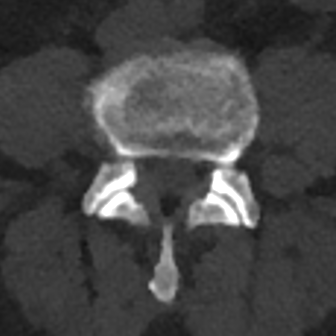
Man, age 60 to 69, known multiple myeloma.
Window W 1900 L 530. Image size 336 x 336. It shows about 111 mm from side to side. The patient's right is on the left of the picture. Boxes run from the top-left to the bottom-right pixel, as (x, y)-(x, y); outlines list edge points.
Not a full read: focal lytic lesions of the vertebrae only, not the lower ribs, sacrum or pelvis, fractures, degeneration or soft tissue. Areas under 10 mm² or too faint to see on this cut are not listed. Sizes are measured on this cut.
Axial CT slice, enlarged on the vertebra, 40 keV virtual monoenergetic image; low-dose technique without contrast.
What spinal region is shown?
Region: lumbar spine.
The vertebra's cross-section is at (81, 53)-(259, 227).
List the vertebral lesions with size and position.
No focal lytic lesion is marked on this image.